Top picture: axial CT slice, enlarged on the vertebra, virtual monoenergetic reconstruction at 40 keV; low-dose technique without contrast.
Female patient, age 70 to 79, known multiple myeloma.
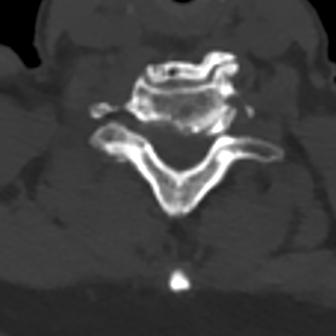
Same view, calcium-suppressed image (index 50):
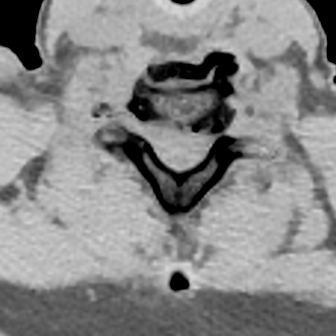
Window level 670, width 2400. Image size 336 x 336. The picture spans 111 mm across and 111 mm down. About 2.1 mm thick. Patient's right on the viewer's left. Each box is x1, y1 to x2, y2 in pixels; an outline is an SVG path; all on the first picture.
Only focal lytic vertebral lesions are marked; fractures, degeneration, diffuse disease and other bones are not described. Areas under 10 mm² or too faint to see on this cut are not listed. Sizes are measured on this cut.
Cervical and thoracic spine.
Levels in the slice: C5, C6, C7 and T1.
Spine lesions on this image:
Lytic lesion, 0.5 x 0.3 cm, at x1=180 y1=106 x2=191 y2=117.
Summary: one lytic lesion.